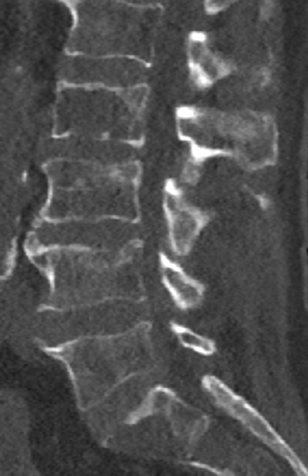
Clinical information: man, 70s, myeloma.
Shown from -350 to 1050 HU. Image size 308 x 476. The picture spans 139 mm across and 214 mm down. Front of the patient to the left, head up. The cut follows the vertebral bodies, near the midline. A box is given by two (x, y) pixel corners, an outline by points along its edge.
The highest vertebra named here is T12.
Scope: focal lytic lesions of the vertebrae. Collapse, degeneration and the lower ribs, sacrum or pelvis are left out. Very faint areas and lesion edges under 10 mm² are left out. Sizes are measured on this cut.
Spine CT, sagittal reformat, conventional reconstruction; low-dose technique without contrast.
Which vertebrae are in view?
Levels shown: T12 to L5.
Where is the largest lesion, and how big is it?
Osteolytic lesion, 35 by 22 mm, outline (65, 89) (101, 89) (114, 94) (122, 102) (119, 110) (127, 109) (125, 114) (119, 116) (127, 124) (127, 134) (113, 138) (108, 130) (83, 134) (75, 127) (66, 130) (59, 128) (57, 105).
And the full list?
Osteolytic lesion, 35 by 22 mm, outline (65, 89) (101, 89) (114, 94) (122, 102) (119, 110) (127, 109) (125, 114) (119, 116) (127, 124) (127, 134) (113, 138) (108, 130) (83, 134) (75, 127) (66, 130) (59, 128) (57, 105).
Osteolytic lesion, 5 by 3 mm, at (213, 134)-(220, 142).
Osteolytic lesion, 11 by 8 mm, at (52, 192)-(70, 215).
Osteolytic lesion, 15 by 11 mm, seen as 2 separate areas, of which the first was measured, (57, 260)-(84, 288) and (116, 260)-(138, 290).
Osteolytic lesion, 16 by 9 mm, at (85, 358)-(114, 383).